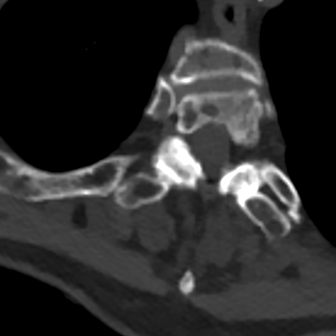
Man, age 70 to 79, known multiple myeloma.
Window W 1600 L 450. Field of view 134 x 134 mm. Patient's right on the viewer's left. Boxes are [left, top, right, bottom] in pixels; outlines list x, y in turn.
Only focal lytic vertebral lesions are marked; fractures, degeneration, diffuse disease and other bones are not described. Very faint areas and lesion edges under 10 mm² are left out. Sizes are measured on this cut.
Transverse CT image centered on the spine, virtual monoenergetic reconstruction at 40 keV; low-dose technique without contrast.
Thoracic spine.
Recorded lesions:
Lytic lesion, 7 mm, at [197, 48, 209, 65]. 8 mm lytic lesion, at [183, 109, 196, 127]. 7 mm lytic lesion, at [201, 104, 218, 117].
Summary: three lytic lesions.